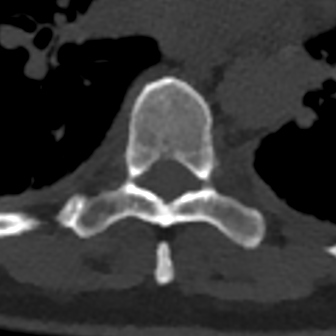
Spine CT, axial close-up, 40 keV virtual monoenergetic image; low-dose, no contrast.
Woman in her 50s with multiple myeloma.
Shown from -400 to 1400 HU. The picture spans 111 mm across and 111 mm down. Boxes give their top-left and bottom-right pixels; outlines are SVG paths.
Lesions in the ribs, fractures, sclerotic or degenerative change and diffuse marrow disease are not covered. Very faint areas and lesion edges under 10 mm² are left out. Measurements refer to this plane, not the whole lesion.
The slice lies in the thoracic spine.
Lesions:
No lytic lesion is recorded on this cut.